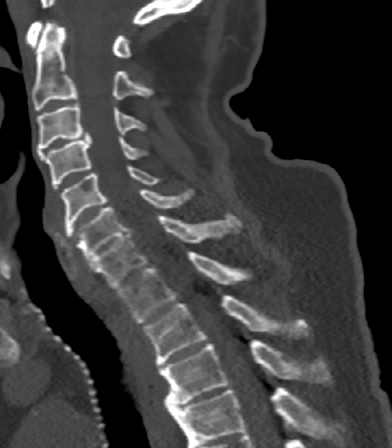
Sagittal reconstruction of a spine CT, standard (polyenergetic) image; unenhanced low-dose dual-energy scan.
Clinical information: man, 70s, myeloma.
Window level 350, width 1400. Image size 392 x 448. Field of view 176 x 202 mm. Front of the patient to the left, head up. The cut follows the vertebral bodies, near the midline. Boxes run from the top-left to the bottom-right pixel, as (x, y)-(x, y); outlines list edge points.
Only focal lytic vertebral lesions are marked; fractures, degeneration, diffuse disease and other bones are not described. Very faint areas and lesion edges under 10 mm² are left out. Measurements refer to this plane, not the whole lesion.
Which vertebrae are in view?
Levels shown: C1 to T5.
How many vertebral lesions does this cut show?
Seven osteolytic lesions.
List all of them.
Osteolytic lesion, 0.6 x 0.3 cm, at (36, 89)-(43, 102).
Osteolytic lesion, 0.6 x 0.4 cm, at (56, 72)-(64, 83).
Osteolytic lesion, 0.6 x 0.5 cm, at (81, 180)-(91, 191).
Osteolytic lesion, 0.6 x 0.4 cm, at (154, 289)-(165, 298).
Osteolytic lesion, 0.6 x 0.4 cm, at (180, 320)-(191, 328).
Osteolytic lesion, 1.2 x 0.6 cm, at (200, 356)-(220, 378).
Osteolytic lesion, partly visible, at (227, 442)-(243, 447).